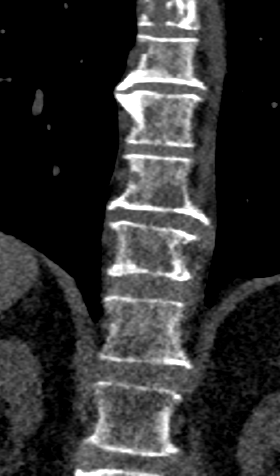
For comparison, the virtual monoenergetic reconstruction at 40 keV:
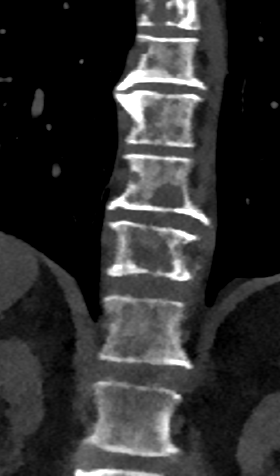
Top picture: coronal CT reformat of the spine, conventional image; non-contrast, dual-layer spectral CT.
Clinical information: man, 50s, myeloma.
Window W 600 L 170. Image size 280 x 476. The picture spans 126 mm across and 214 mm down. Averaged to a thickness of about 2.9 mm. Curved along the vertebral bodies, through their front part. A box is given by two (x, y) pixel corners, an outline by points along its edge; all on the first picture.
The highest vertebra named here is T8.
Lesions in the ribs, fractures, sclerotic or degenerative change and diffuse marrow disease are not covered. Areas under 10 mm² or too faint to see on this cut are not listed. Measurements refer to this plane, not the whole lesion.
Levels shown: T8 to L3.
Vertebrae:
T8: (140, 0)-(198, 29); T9: (118, 35)-(202, 89); T10: (116, 91)-(197, 146); T11: (109, 155)-(208, 222); T12: (108, 221)-(195, 280); L1: (99, 296)-(191, 367); L2: (86, 381)-(180, 455); L3: (75, 469)-(157, 475)
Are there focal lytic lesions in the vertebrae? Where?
| Finding | Size | Location |
|---|---|---|
| focal lytic lesion | partly shown | (148, 0)-(178, 22) |
| focal lytic lesion | 6 by 5 mm | in 2 parts (size of the first), (146, 56)-(158, 68) and (168, 69)-(178, 75) |
| focal lytic lesion | 16 by 8 mm | in 2 parts (size of the first), (144, 103)-(161, 138) and (173, 126)-(182, 134) |
| focal lytic lesion | 15 by 11 mm | (149, 183)-(182, 207) |
| focal lytic lesion | 27 by 17 mm | outline (130, 227) (145, 232) (152, 229) (166, 239) (167, 253) (171, 257) (169, 260) (170, 271) (163, 271) (160, 268) (151, 271) (135, 263) (131, 258) (133, 255) (131, 244) (127, 241) (131, 237) |